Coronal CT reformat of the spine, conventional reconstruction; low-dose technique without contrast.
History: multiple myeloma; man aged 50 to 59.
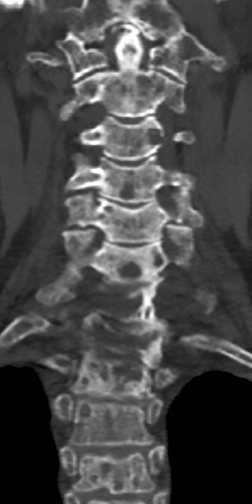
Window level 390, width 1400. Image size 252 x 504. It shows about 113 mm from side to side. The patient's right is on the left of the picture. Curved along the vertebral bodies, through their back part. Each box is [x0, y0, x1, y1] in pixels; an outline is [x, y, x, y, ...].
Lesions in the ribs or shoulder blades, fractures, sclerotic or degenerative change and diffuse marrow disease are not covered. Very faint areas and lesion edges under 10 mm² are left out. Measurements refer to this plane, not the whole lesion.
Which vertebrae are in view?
Vertebrae in view: C1 to T5.
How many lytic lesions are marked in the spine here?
Ten focal osteolytic lesions.
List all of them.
- Focal osteolytic lesion, 5 mm, at [83, 85, 94, 93].
- Focal osteolytic lesion, 5 mm, at [139, 77, 150, 87].
- Focal osteolytic lesion, 8 mm, at [148, 129, 163, 144].
- Focal osteolytic lesion, 7 mm, at [121, 184, 133, 198].
- Focal osteolytic lesion, 15 mm, seen as 5 separate areas, of which the first was measured, outline [117, 287, 124, 288, 126, 296, 129, 299, 139, 299, 139, 305, 128, 315, 118, 316, 114, 319, 110, 309, 110, 302], outline [127, 352, 137, 353, 141, 360, 140, 364, 134, 365, 131, 368, 136, 373, 141, 374, 141, 377, 137, 380, 124, 374, 117, 375, 112, 371, 115, 367, 123, 364, 123, 361, 119, 358], outline [77, 310, 89, 310, 83, 317, 83, 322, 81, 324, 83, 327, 81, 342, 71, 341, 64, 334, 71, 327, 71, 322, 67, 318, 69, 313], [121, 263, 139, 276] and [89, 324, 106, 340].
- Focal osteolytic lesion, 5 mm, at [154, 255, 161, 265].
- Focal osteolytic lesion, 6 mm, at [80, 405, 89, 417].
- Focal osteolytic lesion, 7 mm, at [103, 412, 111, 425].
- Focal osteolytic lesion, 6 mm, at [101, 463, 109, 474].
- Focal osteolytic lesion, 7 mm, at [114, 475, 122, 489].